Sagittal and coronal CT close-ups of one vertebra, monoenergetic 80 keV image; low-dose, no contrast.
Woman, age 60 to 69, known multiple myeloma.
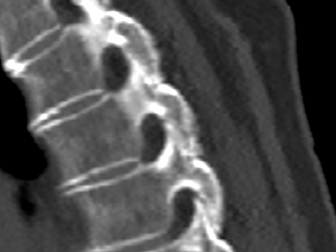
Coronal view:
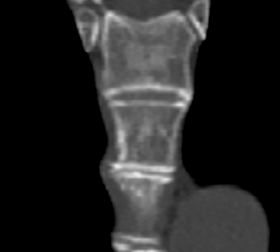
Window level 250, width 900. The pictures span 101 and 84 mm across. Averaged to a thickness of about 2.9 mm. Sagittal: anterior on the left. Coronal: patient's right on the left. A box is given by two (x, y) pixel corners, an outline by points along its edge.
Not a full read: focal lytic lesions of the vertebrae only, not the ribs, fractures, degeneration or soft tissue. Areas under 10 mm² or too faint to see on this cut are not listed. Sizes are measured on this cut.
The pictures show the thoracic spine.
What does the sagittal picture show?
- 12 x 8 mm focal lytic lesion, at (76, 138)-(108, 172).
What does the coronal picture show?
- 9 x 5 mm focal lytic lesion, at (150, 135)-(166, 161).
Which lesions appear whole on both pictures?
The lesion at (76, 138)-(108, 172) (sagittal) is the one at (150, 135)-(166, 161) (coronal): 10 mm front to back, 5 mm side to side, 10 mm tall.